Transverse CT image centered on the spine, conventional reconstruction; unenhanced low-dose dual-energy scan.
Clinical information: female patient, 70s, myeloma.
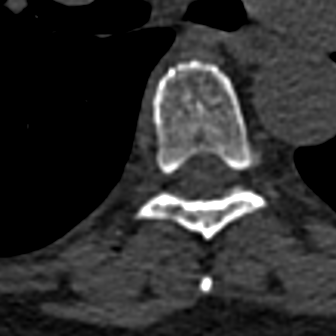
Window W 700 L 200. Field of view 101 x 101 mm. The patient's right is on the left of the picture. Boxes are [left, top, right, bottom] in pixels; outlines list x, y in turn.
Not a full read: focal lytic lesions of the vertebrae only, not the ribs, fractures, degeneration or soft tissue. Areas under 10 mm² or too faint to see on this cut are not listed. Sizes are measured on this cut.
Thoracic spine.
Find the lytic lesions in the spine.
Lytic lesion, 20 x 12 mm, outline [198, 71, 210, 74, 220, 84, 223, 96, 210, 93, 206, 109, 199, 99, 194, 99, 189, 89, 185, 89, 180, 97, 180, 108, 174, 110, 167, 124, 161, 107, 166, 95, 166, 84, 169, 81, 182, 80].